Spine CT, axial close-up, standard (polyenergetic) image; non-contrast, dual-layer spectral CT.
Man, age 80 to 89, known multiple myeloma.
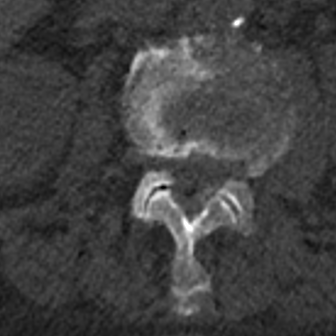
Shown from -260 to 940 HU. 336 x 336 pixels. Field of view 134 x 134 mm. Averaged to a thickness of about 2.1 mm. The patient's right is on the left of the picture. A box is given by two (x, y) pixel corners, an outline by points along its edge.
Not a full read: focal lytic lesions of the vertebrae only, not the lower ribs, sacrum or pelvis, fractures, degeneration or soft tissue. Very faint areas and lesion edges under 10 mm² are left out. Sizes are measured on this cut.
The slice lies in the lumbar spine.
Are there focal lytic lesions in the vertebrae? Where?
No focal lytic lesion is marked on this image.